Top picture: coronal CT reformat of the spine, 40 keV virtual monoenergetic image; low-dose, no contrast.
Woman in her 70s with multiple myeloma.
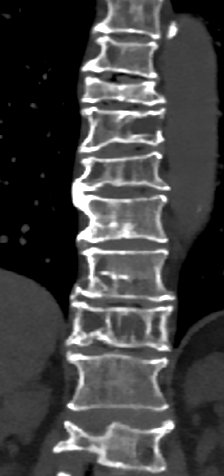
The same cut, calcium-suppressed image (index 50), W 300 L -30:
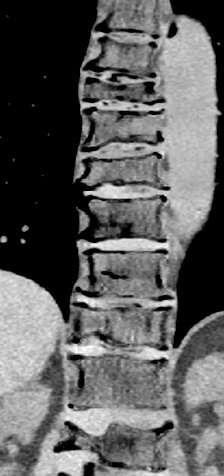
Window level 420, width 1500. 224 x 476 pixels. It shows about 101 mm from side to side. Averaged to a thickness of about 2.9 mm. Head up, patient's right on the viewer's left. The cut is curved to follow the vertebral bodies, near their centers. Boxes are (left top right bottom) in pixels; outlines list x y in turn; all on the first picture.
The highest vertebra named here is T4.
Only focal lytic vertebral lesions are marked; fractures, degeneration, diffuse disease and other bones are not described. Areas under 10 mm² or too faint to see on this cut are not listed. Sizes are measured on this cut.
Vertebrae in view: T4 to L1.
Lesions:
10 x 4 mm osteolytic lesion, seen as 3 separate areas, of which the first was measured, (121 1 131 23), (145 3 152 13) and (145 19 152 26). 10 x 7 mm osteolytic lesion, at (106 44 120 64). 19 x 11 mm osteolytic lesion, seen as 2 separate areas, of which the first was measured, (119 116 159 139) and (93 112 113 129). 10 x 6 mm osteolytic lesion, at (88 162 104 181). Osteolytic lesion, 15 x 10 mm, at (123 159 152 180). 15 x 7 mm osteolytic lesion, at (95 255 111 286). 18 x 13 mm osteolytic lesion, seen as 3 separate areas, of which the first was measured, (110 313 144 341), (80 310 105 331) and (151 314 160 337). 6 x 4 mm osteolytic lesion, at (78 437 89 445). Osteolytic lesion, 14 x 8 mm, at (136 435 152 464).
Summary: nine osteolytic lesions.